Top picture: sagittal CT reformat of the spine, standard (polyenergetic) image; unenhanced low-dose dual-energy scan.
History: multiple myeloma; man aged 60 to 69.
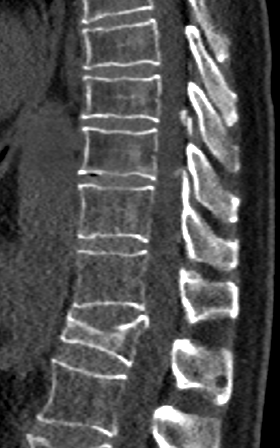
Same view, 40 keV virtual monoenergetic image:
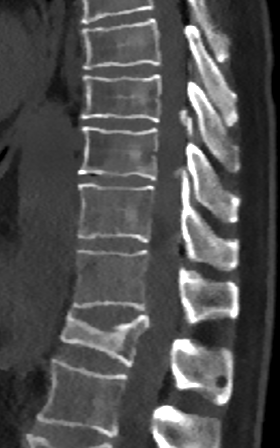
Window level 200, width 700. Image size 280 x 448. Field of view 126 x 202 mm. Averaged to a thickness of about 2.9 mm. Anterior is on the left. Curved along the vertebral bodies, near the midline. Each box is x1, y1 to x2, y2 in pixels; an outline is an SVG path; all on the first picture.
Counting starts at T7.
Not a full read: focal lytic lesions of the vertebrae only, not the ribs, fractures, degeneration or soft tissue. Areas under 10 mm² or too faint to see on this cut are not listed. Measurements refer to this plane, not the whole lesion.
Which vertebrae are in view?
The image shows T7 to L3.
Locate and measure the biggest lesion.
Lytic lesion, 1.6 x 0.8 cm, at x1=89 y1=132 x2=107 y2=165.
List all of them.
- Lytic lesion, 1.1 x 0.5 cm, at x1=147 y1=86 x2=158 y2=110.
- Lytic lesion, 1.6 x 0.8 cm, at x1=89 y1=132 x2=107 y2=165.
- Lytic lesion, 1.2 x 0.7 cm, at x1=119 y1=332 x2=137 y2=358.
- Lytic lesion, 0.5 x 0.3 cm, at x1=218 y1=377 x2=225 y2=386.